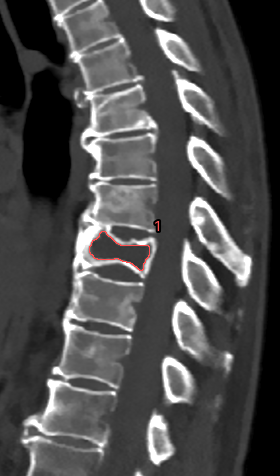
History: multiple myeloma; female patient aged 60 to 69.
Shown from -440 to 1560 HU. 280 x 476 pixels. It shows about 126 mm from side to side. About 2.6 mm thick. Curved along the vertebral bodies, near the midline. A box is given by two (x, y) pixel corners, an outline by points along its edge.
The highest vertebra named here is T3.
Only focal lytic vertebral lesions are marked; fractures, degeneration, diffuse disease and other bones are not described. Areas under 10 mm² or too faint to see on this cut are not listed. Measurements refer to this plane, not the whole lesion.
Sagittal reconstruction of a spine CT, monoenergetic 40 keV image; unenhanced low-dose dual-energy scan.
Vertebrae in view: T3 to L1.
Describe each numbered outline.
1. 26 mm focal osteolytic lesion, outline (102, 232) (120, 246) (147, 246) (148, 254) (142, 263) (142, 268) (140, 269) (132, 262) (118, 257) (95, 257) (91, 253) (90, 247).